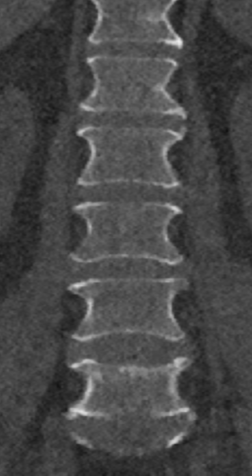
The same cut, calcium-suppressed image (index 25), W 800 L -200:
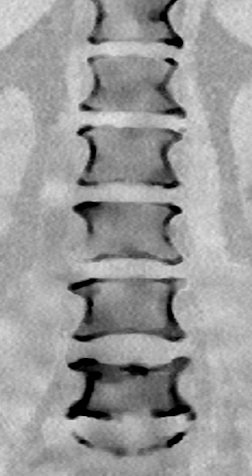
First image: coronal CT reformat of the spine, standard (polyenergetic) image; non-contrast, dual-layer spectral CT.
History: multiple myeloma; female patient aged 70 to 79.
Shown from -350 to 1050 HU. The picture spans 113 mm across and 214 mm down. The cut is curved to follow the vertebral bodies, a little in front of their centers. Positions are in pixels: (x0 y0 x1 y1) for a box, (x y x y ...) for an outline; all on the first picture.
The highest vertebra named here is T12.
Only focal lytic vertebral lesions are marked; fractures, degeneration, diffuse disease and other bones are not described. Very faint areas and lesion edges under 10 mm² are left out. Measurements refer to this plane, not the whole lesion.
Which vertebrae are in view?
The image shows T12 to L5.
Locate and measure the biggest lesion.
- Lytic lesion, 5 mm, at (79 247 88 252).